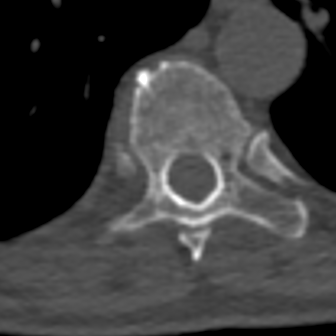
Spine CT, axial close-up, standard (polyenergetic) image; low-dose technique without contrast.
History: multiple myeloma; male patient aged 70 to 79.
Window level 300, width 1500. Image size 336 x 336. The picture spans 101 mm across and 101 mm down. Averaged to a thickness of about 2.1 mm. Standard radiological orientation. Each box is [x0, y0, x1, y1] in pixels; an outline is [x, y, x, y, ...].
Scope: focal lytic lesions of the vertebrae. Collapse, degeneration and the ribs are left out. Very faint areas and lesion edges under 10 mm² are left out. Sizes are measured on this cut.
Thoracic spine.
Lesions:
No lytic lesion was outlined on this cut.